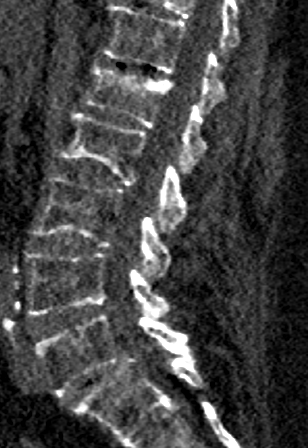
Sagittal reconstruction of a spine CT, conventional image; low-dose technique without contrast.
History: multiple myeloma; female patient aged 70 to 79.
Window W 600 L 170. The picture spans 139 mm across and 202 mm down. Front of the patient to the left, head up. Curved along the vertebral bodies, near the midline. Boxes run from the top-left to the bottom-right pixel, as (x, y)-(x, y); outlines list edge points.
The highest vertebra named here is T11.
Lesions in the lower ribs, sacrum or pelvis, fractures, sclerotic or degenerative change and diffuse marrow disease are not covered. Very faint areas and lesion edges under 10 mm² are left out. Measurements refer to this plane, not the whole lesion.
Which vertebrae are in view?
Levels shown: T11 to L5.
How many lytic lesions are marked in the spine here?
One lytic lesion.
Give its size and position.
Lytic lesion, 16 mm, at (86, 322)-(105, 357); mean about 10 HU.